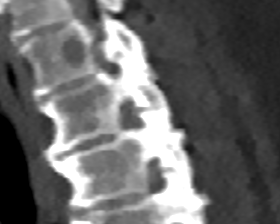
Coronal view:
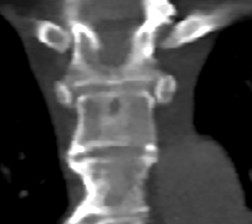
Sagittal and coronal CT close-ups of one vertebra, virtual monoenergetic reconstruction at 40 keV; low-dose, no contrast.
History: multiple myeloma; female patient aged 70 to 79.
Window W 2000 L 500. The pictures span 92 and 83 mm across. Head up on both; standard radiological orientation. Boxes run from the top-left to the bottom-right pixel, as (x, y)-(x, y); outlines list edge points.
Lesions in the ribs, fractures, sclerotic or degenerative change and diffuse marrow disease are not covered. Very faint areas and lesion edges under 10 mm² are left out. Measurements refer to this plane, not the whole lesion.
Region: thoracic spine.
The pictures are centered on T3. Also in view: T1, T2, T4 and T5.
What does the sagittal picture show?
- 10 x 6 mm lytic lesion, outline (70, 36) (78, 40) (83, 47) (83, 61) (78, 65) (70, 64) (64, 56) (64, 42).
- 16 x 8 mm lytic lesion, outline (97, 85) (104, 87) (106, 91) (95, 97) (93, 100) (95, 108) (83, 111) (82, 118) (71, 118) (69, 112) (61, 110) (67, 104) (65, 98) (81, 96) (85, 91).
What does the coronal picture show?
- 12 x 6 mm lytic lesion, outline (84, 43) (88, 43) (96, 59) (100, 57) (107, 59) (109, 64) (102, 64) (100, 67) (106, 71) (105, 74) (87, 63) (81, 48).
- 7 x 5 mm lytic lesion, in 2 parts (size of the first), (85, 99)-(100, 118) and (109, 97)-(120, 114).
- 6 x 4 mm lytic lesion, at (122, 168)-(139, 180).
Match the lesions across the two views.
The lesion at (64, 36)-(83, 65) (sagittal) is the one at (81, 43)-(109, 74) (coronal): 6 mm front to back, 9 mm side to side, 10 mm tall.